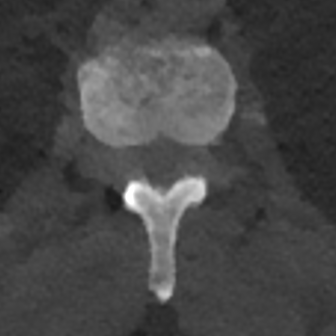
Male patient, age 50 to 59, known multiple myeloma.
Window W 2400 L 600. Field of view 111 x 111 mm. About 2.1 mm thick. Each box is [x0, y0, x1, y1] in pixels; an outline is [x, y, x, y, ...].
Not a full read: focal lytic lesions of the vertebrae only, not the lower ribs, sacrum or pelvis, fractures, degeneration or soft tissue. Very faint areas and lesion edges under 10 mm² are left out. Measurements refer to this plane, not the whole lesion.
Axial CT slice, enlarged on the vertebra, monoenergetic 40 keV image; non-contrast, dual-layer spectral CT.
The slice lies in the lumbar spine.
Vertebra: [78, 45, 237, 298].
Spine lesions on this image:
No focal lytic lesion is marked on this image.